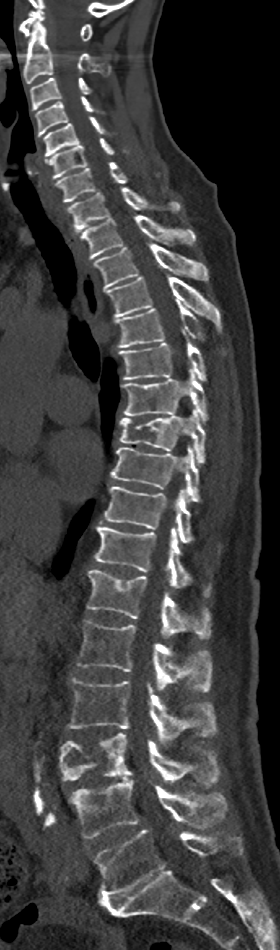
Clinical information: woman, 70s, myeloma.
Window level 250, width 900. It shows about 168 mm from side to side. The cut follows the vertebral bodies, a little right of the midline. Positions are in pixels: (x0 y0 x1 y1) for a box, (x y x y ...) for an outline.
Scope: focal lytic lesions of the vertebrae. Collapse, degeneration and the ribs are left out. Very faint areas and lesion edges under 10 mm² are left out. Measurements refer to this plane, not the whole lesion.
Sagittal CT reformat of the spine, conventional image; low-dose technique without contrast.
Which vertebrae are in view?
Levels shown: C1 to L5.
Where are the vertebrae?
C1: (20 12 91 41)
C2: (23 23 111 82)
C3: (30 78 89 109)
C4: (35 97 93 135)
C5: (43 117 104 156)
C6: (45 138 114 178)
C7: (56 162 127 201)
T1: (68 188 179 231)
T2: (81 215 195 258)
T3: (94 245 208 287)
T4: (106 277 221 328)
T5: (116 300 204 347)
T6: (120 343 206 380)
T7: (124 370 208 420)
T8: (120 410 205 463)
T9: (110 447 198 501)
T10: (104 487 192 543)
T11: (94 526 210 596)
T12: (87 570 210 638)
L1: (77 620 211 691)
L2: (68 680 215 743)
L3: (59 733 219 786)
L4: (70 780 226 837)
L5: (94 830 241 895)
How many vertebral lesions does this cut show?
Ten lytic lesions.
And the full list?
Lytic lesion, 0.6 x 0.4 cm, at (34 87 41 95).
Lytic lesion, 0.4 x 0.3 cm, at (58 157 63 162).
Lytic lesion, 0.8 x 0.5 cm, at (74 152 82 163).
Lytic lesion, 1.5 x 0.5 cm, at (184 315 197 335).
Lytic lesion, 0.8 x 0.5 cm, at (149 397 156 410).
Lytic lesion, 1.9 x 1.0 cm, at (128 424 156 442).
Lytic lesion, 0.7 x 0.5 cm, at (138 457 145 468).
Lytic lesion, 1.2 x 0.6 cm, at (115 646 125 665).
Lytic lesion, 1.5 x 1.2 cm, at (100 698 120 722).
Lytic lesion, 2.6 x 1.5 cm, outline (82 743 95 743 99 745 100 748 96 748 94 750 96 754 104 750 106 751 106 768 96 768 97 765 93 760 87 763 82 762 80 764 74 764 71 766 65 761 66 756 70 754 73 756 74 755 73 749 75 749 80 754 81 759 84 758 88 761 93 757 92 754 89 755 84 751 82 748).